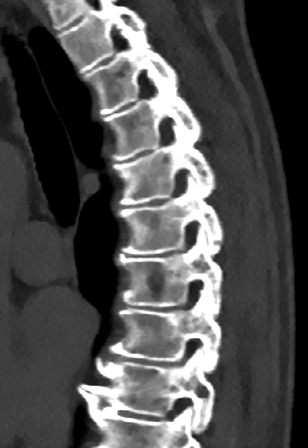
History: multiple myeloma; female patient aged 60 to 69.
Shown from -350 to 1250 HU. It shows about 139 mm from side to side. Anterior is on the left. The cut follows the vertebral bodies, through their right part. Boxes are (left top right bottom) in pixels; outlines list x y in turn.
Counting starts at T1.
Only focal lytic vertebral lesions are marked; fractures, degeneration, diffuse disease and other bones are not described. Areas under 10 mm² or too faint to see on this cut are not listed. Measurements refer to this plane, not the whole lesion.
Sagittal CT reformat of the spine, monoenergetic 40 keV image; unenhanced low-dose dual-energy scan.
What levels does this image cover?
Levels shown: T1 to T10.
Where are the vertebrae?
T1: (44 0 116 28); T2: (59 0 146 71); T3: (84 35 176 114); T4: (105 78 199 159); T5: (113 127 214 204); T6: (119 177 222 253); T7: (119 230 220 313); T8: (111 290 220 371); T9: (80 349 214 431); T10: (84 394 199 447)
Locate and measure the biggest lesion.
Osteolytic lesion, 17 mm, at (148 262 163 299).
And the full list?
Osteolytic lesion, 5 mm, at (150 216 159 224).
Osteolytic lesion, 17 mm, at (148 262 163 299).